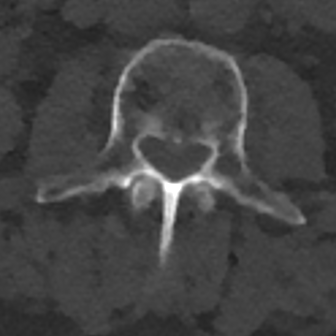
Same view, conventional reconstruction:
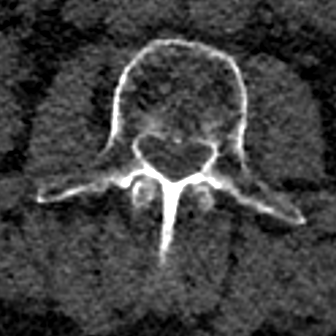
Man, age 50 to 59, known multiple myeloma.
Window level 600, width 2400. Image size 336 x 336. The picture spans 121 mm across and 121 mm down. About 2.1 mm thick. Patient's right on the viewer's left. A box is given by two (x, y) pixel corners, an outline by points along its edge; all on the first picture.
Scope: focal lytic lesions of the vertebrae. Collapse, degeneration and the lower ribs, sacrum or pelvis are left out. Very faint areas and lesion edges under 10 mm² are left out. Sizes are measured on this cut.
First image: axial CT slice, enlarged on the vertebra, 40 keV virtual monoenergetic image; non-contrast, dual-layer spectral CT.
Lumbar spine.
Vertebra: (38, 37)-(303, 253).
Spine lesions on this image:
| Finding | Size | Location |
|---|---|---|
| focal lytic lesion | 12 x 6 mm | outline (121, 145) (126, 146) (126, 157) (122, 160) (123, 163) (118, 168) (110, 166) (102, 169) (101, 164) (107, 161) |
| focal lytic lesion | 13 x 9 mm | outline (134, 78) (144, 80) (148, 84) (148, 92) (156, 100) (156, 103) (152, 104) (146, 112) (127, 99) (127, 93) (135, 89) |
| focal lytic lesion | 5 x 3 mm | (174, 116)-(183, 128) |
| focal lytic lesion | 10 x 7 mm | (212, 69)-(232, 95) |
| focal lytic lesion | 8 x 7 mm | outline (228, 153) (234, 156) (238, 165) (231, 174) (217, 168) (217, 160) |